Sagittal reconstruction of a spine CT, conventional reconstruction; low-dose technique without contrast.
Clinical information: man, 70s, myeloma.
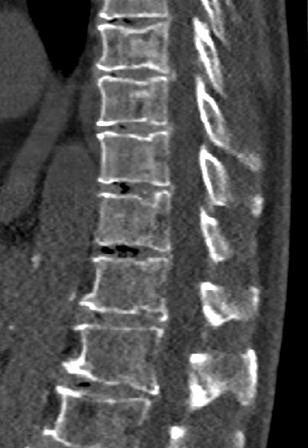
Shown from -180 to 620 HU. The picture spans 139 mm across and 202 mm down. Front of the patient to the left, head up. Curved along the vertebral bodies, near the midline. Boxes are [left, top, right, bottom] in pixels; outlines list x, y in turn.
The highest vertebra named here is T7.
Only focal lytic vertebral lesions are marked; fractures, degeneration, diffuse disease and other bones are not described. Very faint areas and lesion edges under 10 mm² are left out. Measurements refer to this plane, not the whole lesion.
Levels shown: T7 to L2.
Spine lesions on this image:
Focal lytic lesion, 0.6 x 0.4 cm, at [108, 38, 117, 49].
Focal lytic lesion, 0.5 x 0.3 cm, at [142, 33, 151, 40].
Focal lytic lesion, 0.8 x 0.3 cm, at [135, 102, 143, 117].
Focal lytic lesion, 1.3 x 1.0 cm, outline [81, 401, 87, 401, 95, 405, 95, 415, 87, 420, 89, 424, 84, 428, 81, 427, 82, 424, 79, 421, 71, 421, 79, 413, 76, 406].